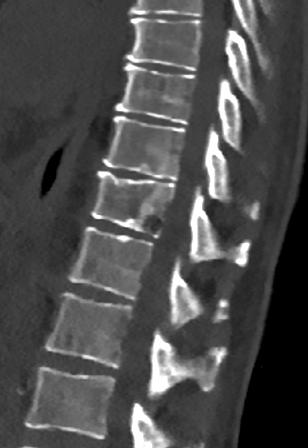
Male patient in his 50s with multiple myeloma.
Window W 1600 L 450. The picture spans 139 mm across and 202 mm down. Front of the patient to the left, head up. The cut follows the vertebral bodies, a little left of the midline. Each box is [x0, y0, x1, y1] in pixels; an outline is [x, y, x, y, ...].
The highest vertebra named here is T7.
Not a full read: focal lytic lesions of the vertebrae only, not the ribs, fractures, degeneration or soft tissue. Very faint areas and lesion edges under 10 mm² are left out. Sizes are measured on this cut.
Sagittal CT reformat of the spine, 40 keV virtual monoenergetic image; unenhanced low-dose dual-energy scan.
Levels shown: T7 to L2.
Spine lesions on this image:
Focal osteolytic lesion, 10 by 6 mm, at [128, 195, 141, 217]. Focal osteolytic lesion, 10 by 8 mm, at [144, 214, 160, 234]. 7 by 5 mm focal osteolytic lesion, at [84, 261, 95, 271]. 5 by 3 mm focal osteolytic lesion, at [64, 335, 72, 345].
Summary: four focal osteolytic lesions.